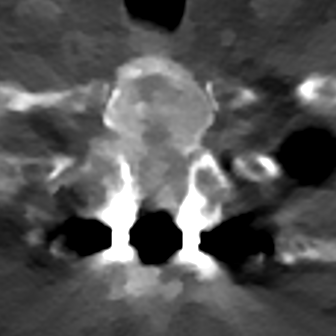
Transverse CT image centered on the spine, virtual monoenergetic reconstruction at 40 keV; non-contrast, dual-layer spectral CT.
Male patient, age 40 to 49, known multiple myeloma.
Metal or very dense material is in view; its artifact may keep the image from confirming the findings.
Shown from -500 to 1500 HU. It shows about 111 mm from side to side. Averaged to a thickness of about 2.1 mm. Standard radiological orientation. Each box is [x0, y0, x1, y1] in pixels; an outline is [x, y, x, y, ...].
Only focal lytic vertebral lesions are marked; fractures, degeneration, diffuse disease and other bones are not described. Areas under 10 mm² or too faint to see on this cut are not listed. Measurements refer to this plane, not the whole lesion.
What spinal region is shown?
Region: cervical and thoracic spine.
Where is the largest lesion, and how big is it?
No focal lytic lesion is marked on this image.